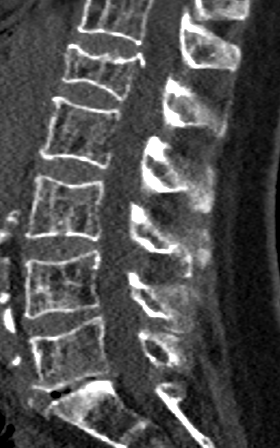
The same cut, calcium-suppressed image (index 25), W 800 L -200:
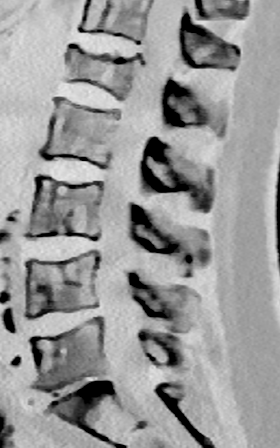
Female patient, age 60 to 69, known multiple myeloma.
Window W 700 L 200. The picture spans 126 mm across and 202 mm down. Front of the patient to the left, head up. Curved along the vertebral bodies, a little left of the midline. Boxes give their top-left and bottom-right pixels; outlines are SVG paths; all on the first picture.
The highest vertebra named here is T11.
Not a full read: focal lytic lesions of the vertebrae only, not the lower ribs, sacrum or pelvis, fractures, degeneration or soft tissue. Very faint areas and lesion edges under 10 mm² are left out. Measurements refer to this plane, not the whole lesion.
First image: sagittal reconstruction of a spine CT, conventional reconstruction; unenhanced low-dose dual-energy scan.
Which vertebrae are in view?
Levels shown: T11 to L5.
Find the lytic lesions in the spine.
Lytic lesion, partly visible, seen as 2 separate areas, outline M93 0H105V6L101 10L96 25L88 27L86 23L89 18V13L95 7Z and x1=108 y1=8 x2=117 y2=26; attenuation near -10 HU.
Lytic lesion, 8 x 4 mm, at x1=102 y1=65 x2=111 y2=80.
Lytic lesion, 17 x 6 mm, seen as 3 separate areas, of which the first was measured, x1=71 y1=121 x2=91 y2=152, x1=93 y1=139 x2=109 y2=155 and x1=56 y1=112 x2=64 y2=137; attenuation near -10 HU.
Lytic lesion, 18 x 9 mm, outline M59 200L65 201L70 210L76 209L78 211H85V225L81 232L76 230L79 217H72V214L65 212V206L63 204H57Z; attenuation near 20 HU.
Lytic lesion, 17 x 7 mm, seen as 3 separate areas, of which the first was measured, outline M83 268H88L90 270V294L94 299L91 304L81 303L78 297L82 286V282L78 277L82 273Z, x1=50 y1=268 x2=62 y2=290 and x1=65 y1=263 x2=77 y2=277; attenuation near -30 HU.
Lytic lesion, 14 x 7 mm, seen as 2 separate areas, of which the first was measured, x1=39 y1=340 x2=53 y2=371 and x1=59 y1=349 x2=66 y2=359; attenuation near -10 HU.
Lytic lesion, 13 x 6 mm, at x1=84 y1=327 x2=96 y2=354; attenuation near 0 HU.
Lytic lesion, 8 x 4 mm, at x1=151 y1=346 x2=165 y2=360.